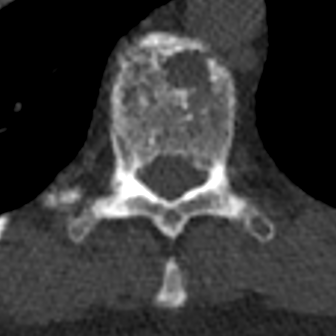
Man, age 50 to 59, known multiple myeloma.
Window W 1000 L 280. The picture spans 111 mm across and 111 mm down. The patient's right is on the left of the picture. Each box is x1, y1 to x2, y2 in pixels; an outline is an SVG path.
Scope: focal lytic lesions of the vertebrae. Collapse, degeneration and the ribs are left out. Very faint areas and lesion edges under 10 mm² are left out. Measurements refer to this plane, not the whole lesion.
Axial CT of the spine, zoomed in, 80 keV virtual monoenergetic image; low-dose technique without contrast.
Region: thoracic spine.
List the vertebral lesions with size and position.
Osteolytic lesion, 0.6 x 0.4 cm, at x1=122 y1=88 x2=135 y2=102. Osteolytic lesion, 2.0 x 1.4 cm, at x1=163 y1=52 x2=210 y2=110. 0.4 x 0.3 cm osteolytic lesion, at x1=188 y1=124 x2=201 y2=134. 0.6 x 0.5 cm osteolytic lesion, at x1=208 y1=109 x2=222 y2=127.
In all, four osteolytic lesions on this image. Largest: 2.0 x 1.4 cm.